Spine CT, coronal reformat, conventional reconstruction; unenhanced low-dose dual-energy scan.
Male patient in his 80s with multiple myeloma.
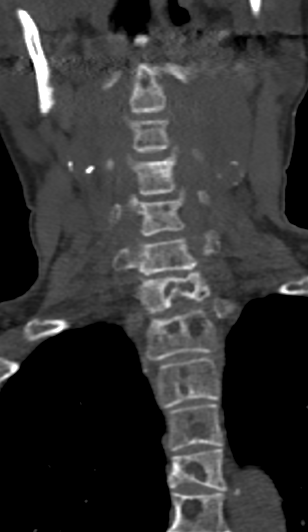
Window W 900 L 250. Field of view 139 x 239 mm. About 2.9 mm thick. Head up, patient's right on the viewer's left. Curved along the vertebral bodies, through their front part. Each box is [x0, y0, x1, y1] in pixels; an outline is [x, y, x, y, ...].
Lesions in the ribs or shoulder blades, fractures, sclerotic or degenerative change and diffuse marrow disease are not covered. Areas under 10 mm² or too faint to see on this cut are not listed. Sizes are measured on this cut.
The image shows C2 to T5.
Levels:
C2: [129, 67, 187, 112]; C3: [130, 121, 169, 151]; C4: [108, 157, 174, 195]; C5: [110, 192, 207, 235]; C6: [112, 233, 220, 274]; C7: [137, 272, 209, 311]; T1: [145, 310, 216, 359]; T2: [156, 358, 221, 407]; T3: [168, 405, 222, 450]; T4: [168, 450, 226, 490]; T5: [167, 493, 230, 531]
Recorded lesions:
Focal lytic lesion, 6 x 5 mm, at [140, 76, 150, 88].
Focal lytic lesion, 5 x 3 mm, at [171, 258, 180, 264].
Focal lytic lesion, 14 x 6 mm, at [164, 282, 194, 295]; attenuation near 60 HU.
Focal lytic lesion, 7 x 5 mm, at [166, 322, 178, 333].
Focal lytic lesion, 10 x 8 mm, at [188, 316, 204, 337]; attenuation near 0 HU.
Focal lytic lesion, 5 x 4 mm, at [179, 368, 187, 376].
Focal lytic lesion, 5 x 4 mm, at [179, 385, 187, 393].
Focal lytic lesion, 12 x 8 mm, outline [196, 422, 202, 422, 209, 428, 211, 431, 209, 432, 208, 437, 199, 438, 194, 436, 189, 438, 187, 436, 186, 431]; attenuation near 40 HU.
Focal lytic lesion, 11 x 7 mm, at [185, 461, 206, 480]; attenuation near 20 HU.
Focal lytic lesion, 10 x 9 mm, outline [190, 499, 196, 499, 202, 505, 202, 510, 195, 521, 186, 519, 182, 513, 184, 501]; attenuation near -10 HU.